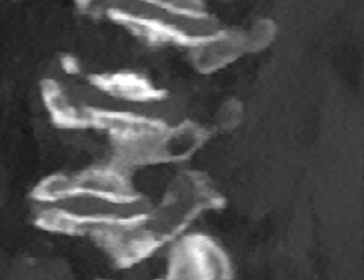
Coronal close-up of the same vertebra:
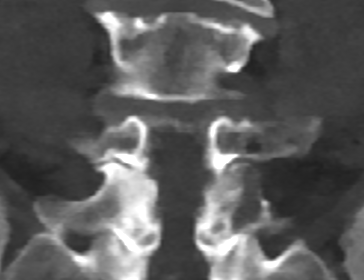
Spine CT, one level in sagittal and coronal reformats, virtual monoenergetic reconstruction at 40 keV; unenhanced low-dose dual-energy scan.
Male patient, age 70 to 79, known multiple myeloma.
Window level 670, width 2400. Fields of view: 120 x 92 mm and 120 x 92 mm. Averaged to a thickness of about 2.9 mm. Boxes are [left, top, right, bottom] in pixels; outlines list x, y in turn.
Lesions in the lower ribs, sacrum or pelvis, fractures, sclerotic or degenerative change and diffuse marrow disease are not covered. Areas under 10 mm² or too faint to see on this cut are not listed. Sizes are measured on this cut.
The pictures show the lumbar spine.
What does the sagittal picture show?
6 x 4 mm focal lytic lesion, at [173, 142, 189, 153].
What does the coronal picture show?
Focal lytic lesion, 7 x 4 mm, at [122, 36, 143, 49]. Focal lytic lesion, 4 x 3 mm, at [247, 140, 257, 151].
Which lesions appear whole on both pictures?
Sagittal [173, 142, 189, 153] matches coronal [247, 140, 257, 151]; AP 5 mm, transverse 3 mm, craniocaudal 4 mm.